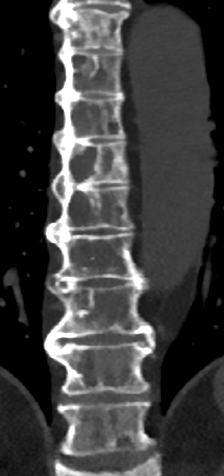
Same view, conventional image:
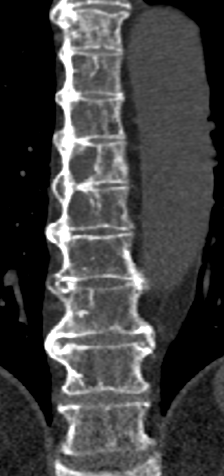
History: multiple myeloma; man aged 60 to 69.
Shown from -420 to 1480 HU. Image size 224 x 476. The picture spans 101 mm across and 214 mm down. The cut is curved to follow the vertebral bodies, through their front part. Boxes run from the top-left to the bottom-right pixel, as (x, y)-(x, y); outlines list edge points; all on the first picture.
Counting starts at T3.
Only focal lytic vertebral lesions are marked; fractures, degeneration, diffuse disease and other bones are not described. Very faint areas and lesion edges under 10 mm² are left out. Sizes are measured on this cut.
First image: spine CT, coronal reformat, virtual monoenergetic reconstruction at 40 keV; non-contrast, dual-layer spectral CT.
Levels shown: T3 to L1.
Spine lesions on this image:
8 mm lytic lesion, at (110, 20)-(115, 36). 15 mm lytic lesion, outline (100, 66) (102, 66) (102, 69) (106, 73) (103, 77) (104, 83) (100, 80) (95, 80) (92, 88) (84, 90) (76, 86) (77, 78) (75, 72) (80, 73) (82, 76) (92, 77) (97, 73). 17 mm lytic lesion, outline (80, 102) (84, 102) (87, 105) (93, 105) (95, 109) (97, 107) (100, 109) (100, 116) (96, 120) (100, 124) (102, 133) (97, 132) (97, 123) (93, 121) (92, 113) (88, 109) (83, 113) (84, 121) (79, 121) (76, 125) (71, 124) (71, 114). 6 mm lytic lesion, at (108, 122)-(117, 133). Lytic lesion, 18 mm, at (68, 147)-(96, 180). Lytic lesion, 11 mm, at (103, 150)-(113, 173). 16 mm lytic lesion, in 2 parts (size of the first), (68, 192)-(91, 226) and (101, 194)-(122, 223). 27 mm lytic lesion, at (71, 241)-(126, 273). Lytic lesion, 23 mm, at (87, 290)-(130, 329). 8 mm lytic lesion, at (118, 436)-(132, 450).
In all, ten lytic lesions on this image. The largest measures 27 mm.